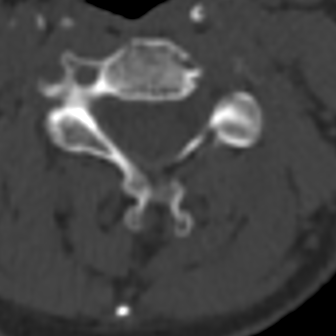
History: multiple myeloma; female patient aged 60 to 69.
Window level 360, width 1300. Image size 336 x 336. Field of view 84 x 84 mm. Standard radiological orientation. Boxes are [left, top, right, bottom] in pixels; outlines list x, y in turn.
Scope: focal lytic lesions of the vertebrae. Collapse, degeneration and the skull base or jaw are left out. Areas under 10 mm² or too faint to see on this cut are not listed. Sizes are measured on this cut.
Axial CT of the spine, zoomed in, conventional reconstruction; low-dose technique without contrast.
Cervical spine.
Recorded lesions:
No lytic lesion was outlined on this cut.